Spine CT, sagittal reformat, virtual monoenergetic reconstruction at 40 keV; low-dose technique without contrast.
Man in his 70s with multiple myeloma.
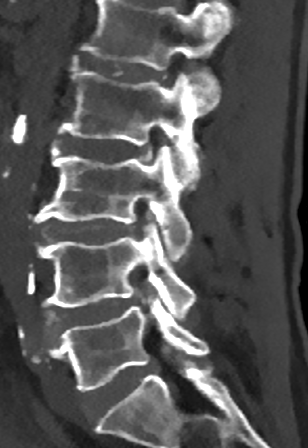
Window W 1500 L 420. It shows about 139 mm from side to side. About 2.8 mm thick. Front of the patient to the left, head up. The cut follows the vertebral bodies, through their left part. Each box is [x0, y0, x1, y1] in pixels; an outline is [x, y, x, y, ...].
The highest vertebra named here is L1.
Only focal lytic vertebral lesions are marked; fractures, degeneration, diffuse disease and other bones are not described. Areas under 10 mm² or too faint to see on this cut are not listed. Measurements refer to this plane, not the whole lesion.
The image shows L1 to L5.
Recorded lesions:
| Finding | Size | Location |
|---|---|---|
| osteolytic lesion | 1.1 x 0.7 cm | [161, 26, 183, 43] |